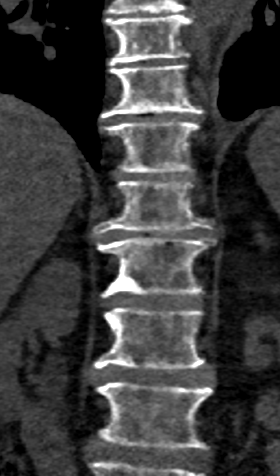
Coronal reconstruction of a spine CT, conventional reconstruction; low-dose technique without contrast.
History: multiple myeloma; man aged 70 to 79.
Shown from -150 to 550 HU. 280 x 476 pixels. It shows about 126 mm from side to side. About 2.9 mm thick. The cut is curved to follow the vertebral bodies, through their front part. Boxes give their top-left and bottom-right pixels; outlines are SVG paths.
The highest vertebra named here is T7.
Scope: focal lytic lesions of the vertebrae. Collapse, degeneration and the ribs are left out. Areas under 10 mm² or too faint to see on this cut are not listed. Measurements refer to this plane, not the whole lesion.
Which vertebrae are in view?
The image shows T7 to L3.
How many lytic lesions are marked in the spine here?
Six focal lytic lesions.
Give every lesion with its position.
- 17 x 13 mm focal lytic lesion, at x1=139 y1=25 x2=168 y2=53; about 80 HU inside.
- 9 x 7 mm focal lytic lesion, at x1=130 y1=71 x2=145 y2=89; about 70 HU inside.
- 14 x 8 mm focal lytic lesion, at x1=145 y1=128 x2=166 y2=153; about 40 HU inside.
- 7 x 5 mm focal lytic lesion, at x1=143 y1=193 x2=156 y2=203.
- 16 x 12 mm focal lytic lesion, in 2 parts (size of the first), x1=152 y1=242 x2=183 y2=271 and x1=130 y1=269 x2=151 y2=287; about 40 HU inside.
- 21 x 13 mm focal lytic lesion, in 2 parts (size of the first), outline M155 327H162V332L168 337L178 336L179 340L174 345L175 349L178 351L188 348L189 357H187L185 361L183 357H178L171 363L167 357H159L153 352L154 336L152 332Z and x1=174 y1=316 x2=183 y2=334; about 60 HU inside.